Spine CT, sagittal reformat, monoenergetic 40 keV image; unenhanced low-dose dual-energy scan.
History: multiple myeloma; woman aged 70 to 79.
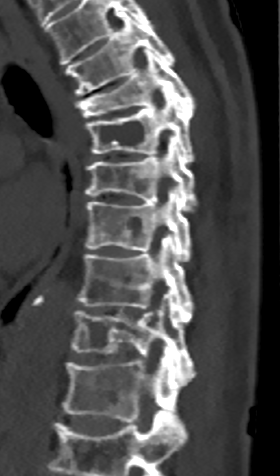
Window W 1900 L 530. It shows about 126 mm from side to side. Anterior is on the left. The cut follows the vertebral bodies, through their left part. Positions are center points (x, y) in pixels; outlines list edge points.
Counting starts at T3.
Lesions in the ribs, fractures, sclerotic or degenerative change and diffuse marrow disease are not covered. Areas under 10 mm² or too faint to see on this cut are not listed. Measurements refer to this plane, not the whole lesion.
Vertebrae in view: T3 to L1.
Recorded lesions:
Partly shown lytic lesion, at center (48, 7).
16 mm lytic lesion, outline (73, 19) (75, 19) (80, 26) (80, 28) (74, 32) (78, 36) (82, 33) (87, 35) (80, 41) (80, 46) (66, 50) (63, 46) (65, 42) (62, 41) (59, 33) (53, 27).
23 mm lytic lesion, outline (126, 122) (139, 122) (145, 125) (142, 141) (134, 145) (121, 145) (117, 140) (111, 140) (107, 143) (99, 142) (99, 138) (94, 130) (95, 126) (122, 125).
9 mm lytic lesion, in 3 parts (size of the first), center (104, 174), center (122, 176) and center (139, 187).
11 mm lytic lesion, at center (134, 228).
11 mm lytic lesion, outline (91, 278) (106, 282) (108, 284) (108, 292) (95, 299) (89, 297) (88, 288) (90, 286).
15 mm lytic lesion, in 2 parts (size of the first), outline (86, 320) (101, 322) (108, 326) (106, 331) (106, 345) (97, 348) (90, 346) (90, 330) and center (121, 325).
5 mm lytic lesion, at center (112, 397).
29 mm lytic lesion, in 2 parts (size of the first), outline (123, 435) (130, 435) (124, 441) (127, 443) (128, 456) (121, 466) (118, 466) (118, 461) (115, 459) (110, 473) (98, 469) (88, 471) (79, 469) (72, 446) (66, 444) (68, 441) (76, 443) (81, 440) (86, 443) (95, 442) (98, 447) (102, 441) (117, 442) (118, 438) and center (64, 463).
6 mm lytic lesion, at center (161, 451).